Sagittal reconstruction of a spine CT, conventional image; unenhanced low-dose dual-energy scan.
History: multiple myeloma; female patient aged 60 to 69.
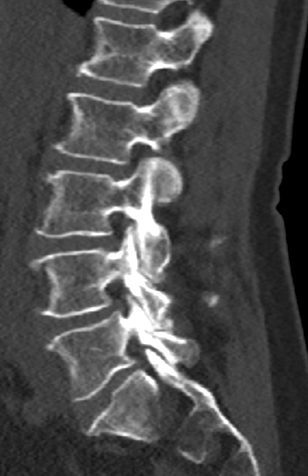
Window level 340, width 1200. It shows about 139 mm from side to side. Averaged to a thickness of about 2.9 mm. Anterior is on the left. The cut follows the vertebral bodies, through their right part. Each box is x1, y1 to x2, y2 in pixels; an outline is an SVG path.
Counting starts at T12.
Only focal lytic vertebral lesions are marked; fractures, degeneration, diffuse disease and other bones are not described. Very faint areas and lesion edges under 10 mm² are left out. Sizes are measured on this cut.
Levels shown: T12 to L5.
Levels:
T12: x1=99 y1=0 x2=173 y2=13
L1: x1=78 y1=13 x2=212 y2=98
L2: x1=56 y1=85 x2=196 y2=202
L3: x1=36 y1=158 x2=170 y2=281
L4: x1=30 y1=225 x2=218 y2=328
L5: x1=47 y1=297 x2=196 y2=400
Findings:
Focal lytic lesion, 10 x 7 mm, at x1=108 y1=25 x2=125 y2=43.
Focal lytic lesion, 11 x 8 mm, at x1=79 y1=188 x2=97 y2=211.
Focal lytic lesion, 5 x 3 mm, at x1=113 y1=194 x2=120 y2=203.